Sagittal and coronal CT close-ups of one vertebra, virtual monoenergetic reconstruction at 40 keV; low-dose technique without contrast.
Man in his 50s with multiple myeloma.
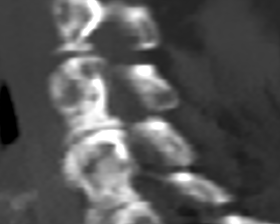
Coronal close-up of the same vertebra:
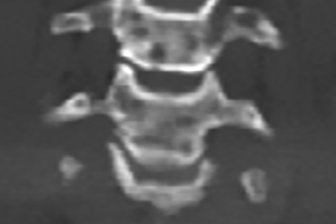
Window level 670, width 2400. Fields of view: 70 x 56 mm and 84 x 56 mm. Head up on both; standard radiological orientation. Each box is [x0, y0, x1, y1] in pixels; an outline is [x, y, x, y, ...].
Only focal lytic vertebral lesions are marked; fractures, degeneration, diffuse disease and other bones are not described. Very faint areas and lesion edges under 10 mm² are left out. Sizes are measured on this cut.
The pictures show the cervical spine.
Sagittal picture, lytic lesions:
Osteolytic lesion, 5 x 4 mm, at [62, 84, 79, 102].
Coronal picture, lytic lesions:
Osteolytic lesion, partly visible, outline [221, 0, 229, 7, 229, 21, 217, 40, 208, 43, 207, 37, 211, 32, 209, 21].
Osteolytic lesion, 9 x 5 mm, outline [118, 89, 127, 91, 131, 98, 143, 103, 142, 115, 127, 113, 122, 108, 115, 97].
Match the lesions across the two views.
The lesion at [62, 84, 79, 102] (sagittal) is the one at [115, 89, 144, 115] (coronal): 4 mm front to back, 7 mm side to side, 7 mm tall.